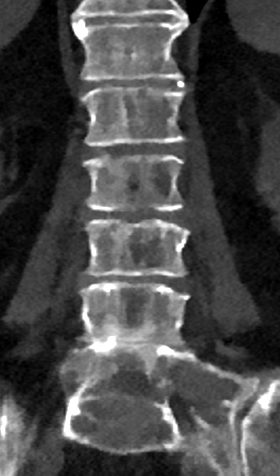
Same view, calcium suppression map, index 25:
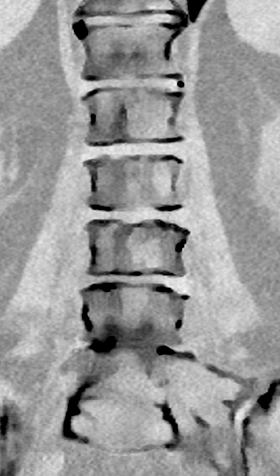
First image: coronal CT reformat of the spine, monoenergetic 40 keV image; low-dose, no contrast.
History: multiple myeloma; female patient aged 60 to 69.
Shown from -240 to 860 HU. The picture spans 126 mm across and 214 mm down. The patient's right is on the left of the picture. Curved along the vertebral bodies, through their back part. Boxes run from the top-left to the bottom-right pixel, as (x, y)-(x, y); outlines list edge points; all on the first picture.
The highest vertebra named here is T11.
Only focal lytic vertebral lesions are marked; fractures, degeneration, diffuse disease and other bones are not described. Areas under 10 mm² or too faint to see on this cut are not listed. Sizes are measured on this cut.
The image shows T11 to L5.
Levels:
T11: (74, 0)-(183, 16)
T12: (73, 24)-(183, 79)
L1: (81, 88)-(183, 145)
L2: (85, 157)-(181, 209)
L3: (87, 220)-(187, 276)
L4: (81, 284)-(189, 341)
L5: (56, 341)-(226, 407)
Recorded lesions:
[{"label": "osteolytic lesion", "size": "10 x 8 mm", "location": "(154, 174)-(170, 195)"},
{"label": "osteolytic lesion", "size": "16 x 13 mm", "location": "(129, 237)-(163, 266)"},
{"label": "osteolytic lesion", "size": "6 x 5 mm", "location": "(91, 312)-(103, 323)"},
{"label": "osteolytic lesion", "size": "18 x 13 mm", "location": "(121, 289)-(149, 326)"},
{"label": "osteolytic lesion", "size": "20 x 11 mm", "location": "(112, 369)-(156, 396)"}]